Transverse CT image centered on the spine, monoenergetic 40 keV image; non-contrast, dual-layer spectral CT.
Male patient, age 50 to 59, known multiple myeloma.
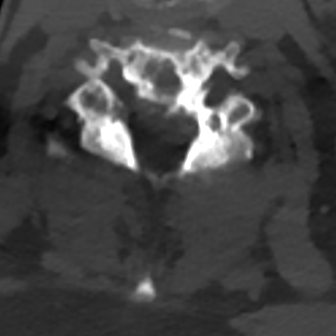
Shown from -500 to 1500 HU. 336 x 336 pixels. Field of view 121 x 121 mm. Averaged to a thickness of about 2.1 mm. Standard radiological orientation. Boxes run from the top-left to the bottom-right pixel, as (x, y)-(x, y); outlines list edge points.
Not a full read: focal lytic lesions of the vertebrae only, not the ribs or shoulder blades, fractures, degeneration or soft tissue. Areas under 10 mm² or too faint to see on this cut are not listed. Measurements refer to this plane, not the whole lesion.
Cervical spine.
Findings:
Focal lytic lesion, 14 by 9 mm, at (145, 62)-(179, 92).
Focal lytic lesion, 7 by 4 mm, at (85, 93)-(103, 106).